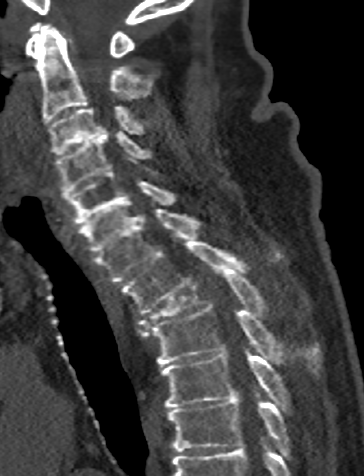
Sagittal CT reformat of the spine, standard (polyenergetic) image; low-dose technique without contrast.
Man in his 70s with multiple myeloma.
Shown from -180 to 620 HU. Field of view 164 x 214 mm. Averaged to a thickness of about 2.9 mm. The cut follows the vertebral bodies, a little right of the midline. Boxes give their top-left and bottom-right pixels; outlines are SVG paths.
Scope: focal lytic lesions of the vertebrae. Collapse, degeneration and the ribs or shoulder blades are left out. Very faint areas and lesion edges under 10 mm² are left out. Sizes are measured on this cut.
Levels shown: C1 to T6.
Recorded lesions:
| Finding | Size | Location |
|---|---|---|
| lytic lesion | 10 x 6 mm | x1=48 y1=79 x2=69 y2=91 |
| lytic lesion | 9 x 7 mm | x1=67 y1=161 x2=81 y2=180 |
| lytic lesion | 17 x 10 mm | outline M104 177H108L111 180L114 195L107 200H100L92 207L88 208L82 200L85 194L88 192L96 198L98 196V186L104 182Z |